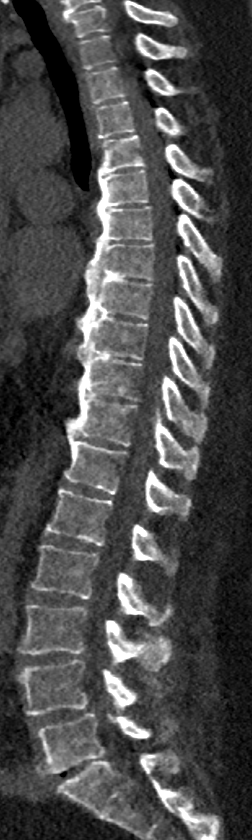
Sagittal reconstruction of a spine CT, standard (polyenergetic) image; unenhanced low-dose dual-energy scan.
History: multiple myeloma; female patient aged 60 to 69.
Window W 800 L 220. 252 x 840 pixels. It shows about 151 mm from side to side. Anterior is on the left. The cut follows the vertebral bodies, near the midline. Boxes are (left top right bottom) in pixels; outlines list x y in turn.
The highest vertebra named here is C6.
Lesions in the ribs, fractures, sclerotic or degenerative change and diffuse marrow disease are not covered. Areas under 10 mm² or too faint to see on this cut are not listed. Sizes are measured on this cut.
The image shows C6 to L5.
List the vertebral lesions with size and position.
Lytic lesion, 10 x 8 mm, at (92 12 105 25).
Lytic lesion, 8 x 5 mm, at (126 413 133 424).
Lytic lesion, 7 x 5 mm, at (82 506 90 514).
Lytic lesion, 10 x 7 mm, at (45 551 59 562).